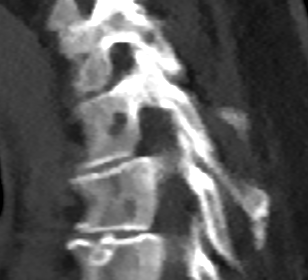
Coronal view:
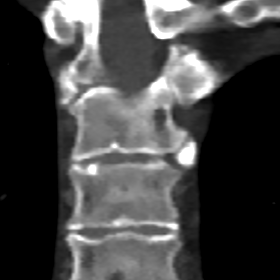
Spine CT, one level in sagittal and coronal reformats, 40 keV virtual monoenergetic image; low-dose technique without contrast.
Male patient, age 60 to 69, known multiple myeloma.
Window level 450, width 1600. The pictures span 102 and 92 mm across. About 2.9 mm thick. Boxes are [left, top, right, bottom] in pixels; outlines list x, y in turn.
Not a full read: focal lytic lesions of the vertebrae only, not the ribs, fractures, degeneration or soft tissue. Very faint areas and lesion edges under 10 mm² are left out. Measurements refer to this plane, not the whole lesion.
Thoracic spine.
The pictures are centered on T6. Also in view: T4, T5, T7 and T8.
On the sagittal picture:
Osteolytic lesion, 9 x 5 mm, at [107, 113, 126, 137].
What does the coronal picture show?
Osteolytic lesion, 8 x 5 mm, at [152, 108, 166, 131]. Osteolytic lesion, partly visible, at [106, 270, 121, 279].
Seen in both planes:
Sagittal [107, 113, 126, 137] matches coronal [152, 108, 166, 131].